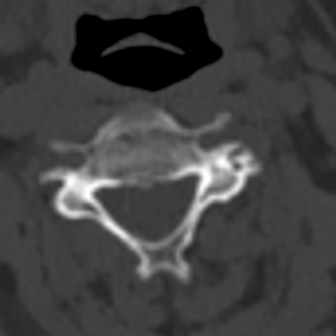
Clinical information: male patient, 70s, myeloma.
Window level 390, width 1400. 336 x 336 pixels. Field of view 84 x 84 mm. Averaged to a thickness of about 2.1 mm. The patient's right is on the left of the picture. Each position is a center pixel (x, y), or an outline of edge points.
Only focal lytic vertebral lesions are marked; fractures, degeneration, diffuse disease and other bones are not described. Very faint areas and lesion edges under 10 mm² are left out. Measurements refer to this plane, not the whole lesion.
Axial CT slice, enlarged on the vertebra, 80 keV virtual monoenergetic image; low-dose technique without contrast.
Cervical spine.
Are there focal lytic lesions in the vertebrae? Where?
No lytic lesion is recorded on this cut.